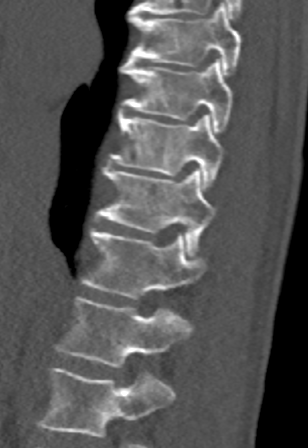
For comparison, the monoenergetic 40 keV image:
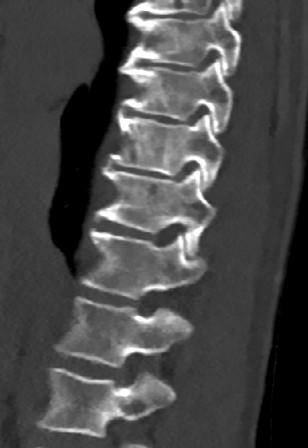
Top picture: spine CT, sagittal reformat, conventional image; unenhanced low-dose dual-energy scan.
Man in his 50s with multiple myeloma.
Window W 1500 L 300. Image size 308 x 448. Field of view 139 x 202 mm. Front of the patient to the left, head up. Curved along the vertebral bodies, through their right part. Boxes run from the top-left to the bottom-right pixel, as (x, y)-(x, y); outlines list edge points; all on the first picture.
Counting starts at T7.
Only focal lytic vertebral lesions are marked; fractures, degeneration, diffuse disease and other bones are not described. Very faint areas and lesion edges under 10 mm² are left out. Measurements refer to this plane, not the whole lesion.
Vertebrae in view: T7 to L2.
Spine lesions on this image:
[{"label": "focal lytic lesion", "size": "partly shown", "location": "(175, 0)-(182, 8)"},
{"label": "focal lytic lesion", "size": "7 by 4 mm", "location": "(192, 204)-(205, 216)"},
{"label": "focal lytic lesion", "size": "8 by 6 mm", "location": "(75, 396)-(91, 408)"}]